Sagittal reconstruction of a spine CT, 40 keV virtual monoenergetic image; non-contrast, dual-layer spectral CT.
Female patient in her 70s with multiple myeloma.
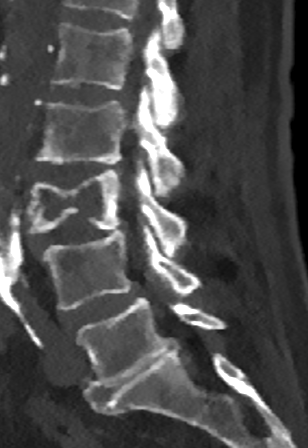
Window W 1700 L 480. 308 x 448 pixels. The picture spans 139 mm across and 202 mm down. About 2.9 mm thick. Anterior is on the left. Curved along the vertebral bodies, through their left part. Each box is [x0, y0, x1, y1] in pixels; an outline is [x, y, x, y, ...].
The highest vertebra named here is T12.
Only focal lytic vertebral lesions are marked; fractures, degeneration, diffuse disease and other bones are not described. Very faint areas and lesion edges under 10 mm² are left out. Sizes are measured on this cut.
Vertebrae in view: T12 to L5.
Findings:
Osteolytic lesion, 3.1 x 1.7 cm, seen as 2 separate areas, of which the first was measured, outline [92, 182, 99, 183, 103, 203, 100, 219, 94, 216, 69, 217, 78, 212, 78, 208, 75, 206, 62, 208, 58, 215, 51, 220, 44, 216, 46, 206, 41, 199, 40, 189, 46, 189, 50, 195, 53, 194, 61, 200, 65, 198, 73, 200, 80, 196, 81, 189, 86, 188] and [50, 181, 80, 188]. 1.2 x 1.0 cm osteolytic lesion, at [59, 251, 85, 273].
In all, two osteolytic lesions on this image. The largest measures 3.1 x 1.7 cm.